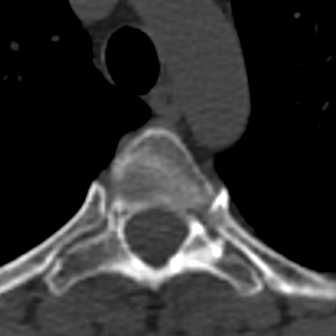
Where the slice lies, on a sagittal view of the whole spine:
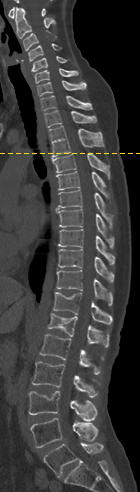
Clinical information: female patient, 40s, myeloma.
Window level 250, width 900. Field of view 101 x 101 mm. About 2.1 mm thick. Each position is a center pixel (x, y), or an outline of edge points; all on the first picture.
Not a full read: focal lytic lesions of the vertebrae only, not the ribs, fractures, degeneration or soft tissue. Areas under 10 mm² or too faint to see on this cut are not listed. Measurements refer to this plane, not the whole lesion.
First image: axial CT of the spine, zoomed in, virtual monoenergetic reconstruction at 80 keV; unenhanced low-dose dual-energy scan.
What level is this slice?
The slice cuts parts of T4 and T5.
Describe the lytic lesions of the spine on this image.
No lytic lesion was outlined on this cut.